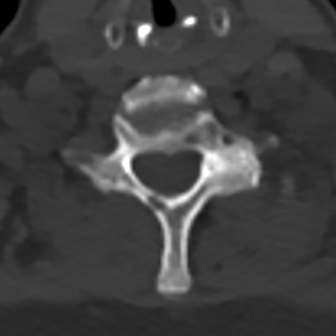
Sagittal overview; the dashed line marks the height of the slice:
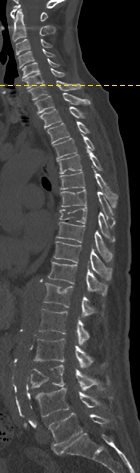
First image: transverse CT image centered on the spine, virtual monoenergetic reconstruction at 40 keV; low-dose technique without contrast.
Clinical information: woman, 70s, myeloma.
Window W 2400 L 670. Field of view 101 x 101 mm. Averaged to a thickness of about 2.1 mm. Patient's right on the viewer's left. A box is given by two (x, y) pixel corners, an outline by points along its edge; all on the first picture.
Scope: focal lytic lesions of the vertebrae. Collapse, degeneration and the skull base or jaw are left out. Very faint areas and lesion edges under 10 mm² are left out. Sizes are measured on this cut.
The slice cuts parts of C6 and C7.
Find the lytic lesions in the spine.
No lytic lesion was outlined on this cut.